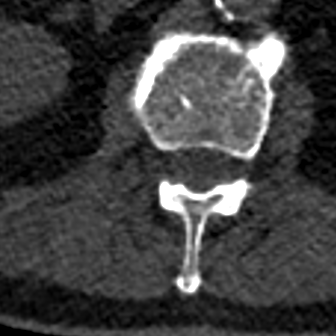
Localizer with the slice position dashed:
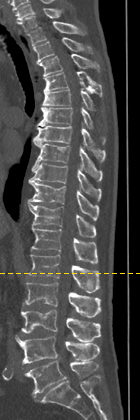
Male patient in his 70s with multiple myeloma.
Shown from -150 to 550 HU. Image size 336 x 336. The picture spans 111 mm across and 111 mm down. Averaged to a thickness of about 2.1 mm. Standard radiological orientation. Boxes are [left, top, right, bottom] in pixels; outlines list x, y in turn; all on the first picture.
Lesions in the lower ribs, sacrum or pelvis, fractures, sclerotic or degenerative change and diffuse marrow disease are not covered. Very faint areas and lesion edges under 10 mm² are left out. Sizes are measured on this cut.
First image: axial CT slice, enlarged on the vertebra, standard (polyenergetic) image; low-dose technique without contrast.
The slice passes through L1.
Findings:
Focal osteolytic lesion, 10 by 7 mm, at [219, 55, 242, 75].
Summary: one focal osteolytic lesion.